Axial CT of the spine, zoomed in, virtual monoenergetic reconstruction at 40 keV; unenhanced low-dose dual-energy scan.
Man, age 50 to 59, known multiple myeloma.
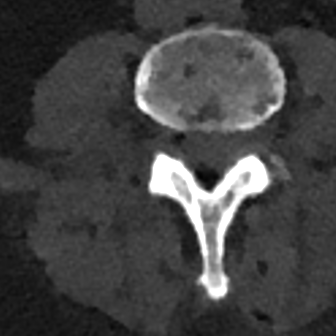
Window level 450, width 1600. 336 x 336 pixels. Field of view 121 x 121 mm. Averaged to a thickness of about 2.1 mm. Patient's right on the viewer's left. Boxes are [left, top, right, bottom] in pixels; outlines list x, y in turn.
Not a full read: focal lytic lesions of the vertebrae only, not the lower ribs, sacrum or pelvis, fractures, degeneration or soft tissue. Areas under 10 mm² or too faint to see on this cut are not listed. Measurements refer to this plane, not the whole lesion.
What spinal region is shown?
Lumbar spine.
The vertebra's cross-section is at [135, 28, 286, 298].
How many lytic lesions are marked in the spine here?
Three lytic lesions.
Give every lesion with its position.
Lytic lesion, 14 by 9 mm, outline [211, 96, 215, 96, 221, 112, 225, 116, 220, 121, 217, 119, 206, 119, 201, 122, 189, 121, 187, 118, 195, 114].
Lytic lesion, 5 by 3 mm, at [236, 49, 250, 58].
Lytic lesion, 4 by 4 mm, at [254, 102, 264, 113].